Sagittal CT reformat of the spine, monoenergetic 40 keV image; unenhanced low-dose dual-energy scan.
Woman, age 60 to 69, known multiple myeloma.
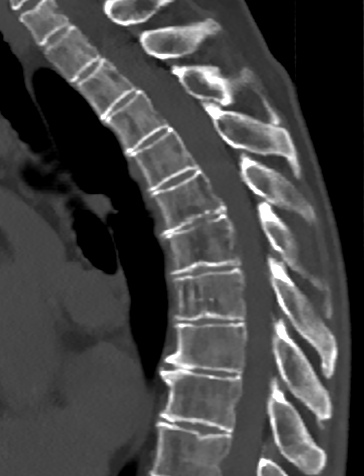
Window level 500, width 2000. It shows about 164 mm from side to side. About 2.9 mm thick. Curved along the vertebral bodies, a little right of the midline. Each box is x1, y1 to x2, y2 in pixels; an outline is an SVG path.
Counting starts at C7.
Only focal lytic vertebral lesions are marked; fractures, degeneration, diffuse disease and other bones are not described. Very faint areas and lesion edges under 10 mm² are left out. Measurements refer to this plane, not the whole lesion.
Vertebrae in view: C7 to T10.
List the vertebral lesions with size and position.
- 0.6 x 0.3 cm osteolytic lesion, in 2 parts (size of the first), x1=110 y1=73 x2=121 y2=80 and x1=88 y1=79 x2=100 y2=86.
- 1.6 x 0.6 cm osteolytic lesion, outline M187 77H195L201 84H206L208 89H217L219 92L215 95L196 93L186 83Z.
- 0.7 x 0.4 cm osteolytic lesion, in 2 parts (size of the first), x1=142 y1=153 x2=152 y2=166 and x1=149 y1=168 x2=159 y2=179.
- 1.2 x 0.5 cm osteolytic lesion, at x1=176 y1=205 x2=201 y2=220.
- 1.6 x 0.8 cm osteolytic lesion, at x1=189 y1=228 x2=208 y2=261.
- 1.3 x 0.6 cm osteolytic lesion, at x1=216 y1=228 x2=231 y2=253.
- 1.8 x 1.2 cm osteolytic lesion, in 3 parts (size of the first), outline M210 280L221 285L216 290V292L219 293L217 302L221 309H208L207 304L202 303L200 305V310L197 313H194L193 311L196 309V302L203 300V287L206 286Z, x1=182 y1=283 x2=188 y2=315 and x1=193 y1=282 x2=200 y2=298.
- 1.3 x 0.7 cm osteolytic lesion, at x1=190 y1=332 x2=206 y2=359.
- 0.5 x 0.4 cm osteolytic lesion, at x1=221 y1=358 x2=230 y2=366.
- 0.5 x 0.4 cm osteolytic lesion, at x1=197 y1=401 x2=205 y2=409.
- Partly shown osteolytic lesion, at x1=164 y1=437 x2=185 y2=475.
- 0.5 x 0.4 cm osteolytic lesion, at x1=187 y1=444 x2=195 y2=453.